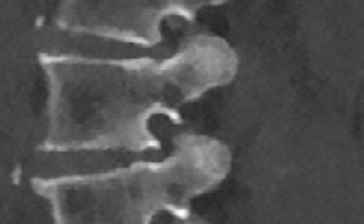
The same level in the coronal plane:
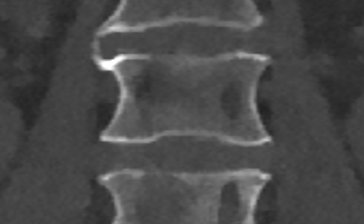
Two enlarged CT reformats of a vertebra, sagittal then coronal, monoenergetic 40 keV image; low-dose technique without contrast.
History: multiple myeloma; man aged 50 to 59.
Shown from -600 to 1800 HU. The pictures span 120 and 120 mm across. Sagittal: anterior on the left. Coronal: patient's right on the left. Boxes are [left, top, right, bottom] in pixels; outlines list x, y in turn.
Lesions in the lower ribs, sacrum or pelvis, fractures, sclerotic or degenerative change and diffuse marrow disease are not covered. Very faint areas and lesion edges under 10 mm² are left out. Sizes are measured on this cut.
Lumbar spine.
Centered on L3. Neighbors in view: L2 and L4.
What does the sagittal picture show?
[{"label": "osteolytic lesion", "size": "12 x 10 mm", "location": "[69, 88, 102, 123]"},
{"label": "osteolytic lesion", "size": "7 x 5 mm", "location": "[164, 85, 180, 106]"},
{"label": "osteolytic lesion", "size": "partly visible", "location": "seen as 2 separate areas, [63, 186, 103, 223] and [127, 188, 142, 199]"}]
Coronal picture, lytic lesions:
[{"label": "osteolytic lesion", "size": "10 x 6 mm", "location": "[135, 71, 153, 99]"},
{"label": "osteolytic lesion", "size": "12 x 7 mm", "location": "[221, 84, 241, 118]"},
{"label": "osteolytic lesion", "size": "partly visible", "location": "[218, 182, 241, 223]"}]
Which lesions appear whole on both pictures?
Sagittal [69, 88, 102, 123] matches coronal [221, 84, 241, 118]; AP 11 mm, transverse 7 mm, craniocaudal 12 mm.